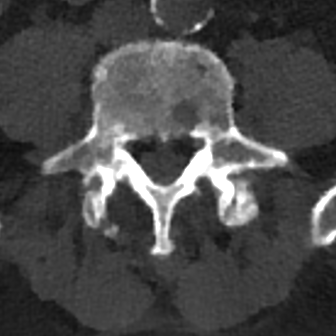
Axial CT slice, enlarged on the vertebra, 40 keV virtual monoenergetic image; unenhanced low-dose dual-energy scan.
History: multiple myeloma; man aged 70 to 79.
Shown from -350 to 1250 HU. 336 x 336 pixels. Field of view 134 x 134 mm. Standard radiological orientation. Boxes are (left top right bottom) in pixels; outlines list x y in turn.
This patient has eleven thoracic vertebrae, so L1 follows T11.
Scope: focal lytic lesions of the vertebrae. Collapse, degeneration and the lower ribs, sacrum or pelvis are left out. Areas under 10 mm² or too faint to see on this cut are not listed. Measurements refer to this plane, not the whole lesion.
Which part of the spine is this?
The slice lies in the lumbar spine.
This is L5.
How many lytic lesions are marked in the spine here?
Two focal osteolytic lesions.
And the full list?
- Focal osteolytic lesion, 12 by 10 mm, at (173 101 199 128).
- Focal osteolytic lesion, 8 by 5 mm, at (210 114 228 127).